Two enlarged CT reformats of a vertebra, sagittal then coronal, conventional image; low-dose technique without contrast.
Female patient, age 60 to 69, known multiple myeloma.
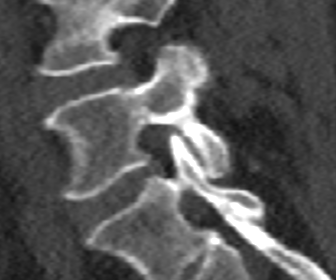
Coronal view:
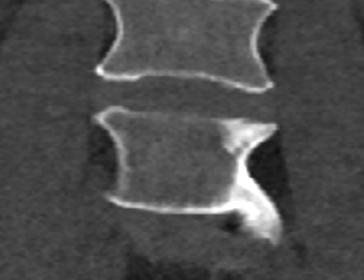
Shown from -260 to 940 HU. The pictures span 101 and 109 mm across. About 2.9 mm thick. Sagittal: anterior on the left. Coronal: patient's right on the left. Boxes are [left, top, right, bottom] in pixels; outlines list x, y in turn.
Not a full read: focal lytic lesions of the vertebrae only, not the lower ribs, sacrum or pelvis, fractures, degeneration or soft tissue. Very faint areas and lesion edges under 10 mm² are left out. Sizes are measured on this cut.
The pictures show the lumbar spine.
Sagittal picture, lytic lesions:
No lytic lesion is recorded on this cut.
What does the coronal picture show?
No focal lytic lesion is marked on this image.